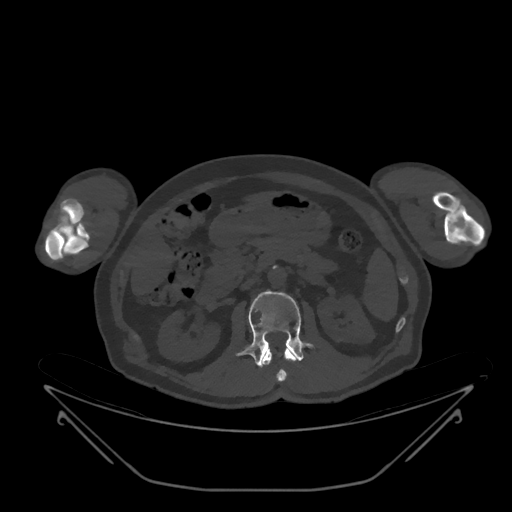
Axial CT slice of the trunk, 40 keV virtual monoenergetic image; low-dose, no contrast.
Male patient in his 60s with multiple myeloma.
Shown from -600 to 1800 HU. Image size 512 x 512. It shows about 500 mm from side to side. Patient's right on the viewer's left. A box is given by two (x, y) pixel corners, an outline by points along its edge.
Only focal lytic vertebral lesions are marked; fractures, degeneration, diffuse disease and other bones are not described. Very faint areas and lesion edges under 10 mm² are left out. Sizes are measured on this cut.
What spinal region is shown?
Lumbar spine.
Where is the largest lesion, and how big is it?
Focal lytic lesion, 16 x 10 mm, seen as 2 separate areas, of which the first was measured, (251, 309)-(261, 324) and (255, 327)-(261, 331).
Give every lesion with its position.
Focal lytic lesion, 16 x 10 mm, seen as 2 separate areas, of which the first was measured, (251, 309)-(261, 324) and (255, 327)-(261, 331).
Focal lytic lesion, 11 x 6 mm, seen as 2 separate areas, of which the first was measured, (289, 320)-(295, 330) and (291, 332)-(294, 336).